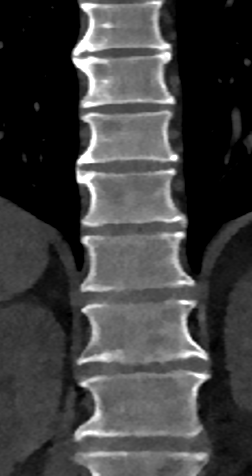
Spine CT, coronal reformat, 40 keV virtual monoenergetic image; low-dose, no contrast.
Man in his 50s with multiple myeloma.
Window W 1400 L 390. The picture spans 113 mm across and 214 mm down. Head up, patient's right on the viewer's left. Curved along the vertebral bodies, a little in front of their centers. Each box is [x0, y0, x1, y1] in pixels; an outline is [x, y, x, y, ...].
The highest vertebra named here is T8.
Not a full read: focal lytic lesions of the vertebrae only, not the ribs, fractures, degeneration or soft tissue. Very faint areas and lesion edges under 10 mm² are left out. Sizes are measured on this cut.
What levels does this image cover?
Levels shown: T8 to L3.
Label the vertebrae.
T8: [73, 1, 169, 53]
T9: [73, 52, 173, 107]
T10: [77, 112, 176, 163]
T11: [77, 170, 184, 225]
T12: [81, 233, 193, 290]
L1: [77, 301, 207, 363]
L2: [75, 372, 208, 438]
L3: [75, 452, 206, 475]
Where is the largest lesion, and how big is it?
Partly shown osteolytic lesion, at [157, 461, 180, 475].